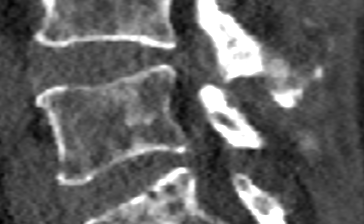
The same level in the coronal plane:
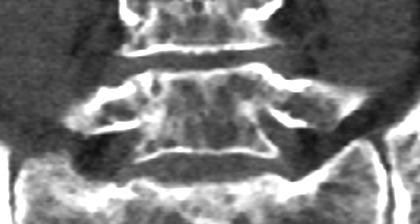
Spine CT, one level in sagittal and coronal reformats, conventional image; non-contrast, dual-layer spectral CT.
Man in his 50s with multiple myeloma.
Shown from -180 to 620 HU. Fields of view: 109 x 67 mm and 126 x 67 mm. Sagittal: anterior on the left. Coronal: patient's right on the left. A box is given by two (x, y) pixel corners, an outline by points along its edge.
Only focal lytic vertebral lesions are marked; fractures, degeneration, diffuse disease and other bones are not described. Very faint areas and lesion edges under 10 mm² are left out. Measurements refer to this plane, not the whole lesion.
The pictures show the lumbar spine.
The pictures are centered on L5. Neighbors in view: L4.
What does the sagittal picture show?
- Partly shown focal osteolytic lesion, in 2 parts, outline (93, 0) (110, 0) (115, 8) (108, 17) (95, 19) (92, 13) and (119, 0)-(156, 10).
- 6 x 4 mm focal osteolytic lesion, at (62, 161)-(80, 176).
- 34 x 20 mm focal osteolytic lesion, outline (153, 73) (168, 82) (168, 93) (161, 98) (162, 123) (175, 133) (176, 141) (151, 142) (136, 133) (130, 145) (123, 150) (109, 141) (110, 159) (91, 166) (91, 144) (97, 138) (100, 120) (111, 109) (123, 109) (124, 123) (129, 127) (153, 123) (155, 114) (145, 112) (138, 97) (138, 86).
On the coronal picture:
22 x 9 mm focal osteolytic lesion, outline (193, 16) (200, 16) (209, 22) (226, 21) (229, 36) (223, 43) (212, 45) (210, 43) (217, 39) (214, 31) (209, 28) (196, 36) (195, 43) (184, 43) (174, 31) (165, 39) (158, 35) (162, 24) (183, 26).
9 x 4 mm focal osteolytic lesion, at (107, 104)-(134, 119).
27 x 22 mm focal osteolytic lesion, in 2 parts (size of the first), outline (232, 74) (255, 80) (263, 92) (263, 95) (254, 93) (250, 97) (237, 91) (232, 93) (229, 100) (234, 108) (231, 116) (241, 127) (238, 139) (231, 145) (218, 148) (210, 146) (203, 137) (187, 139) (183, 125) (201, 121) (196, 111) (184, 110) (186, 100) (173, 82) (193, 82) (207, 114) (214, 106) (215, 91) and outline (295, 94) (317, 100) (324, 110) (304, 117) (293, 116) (279, 105).